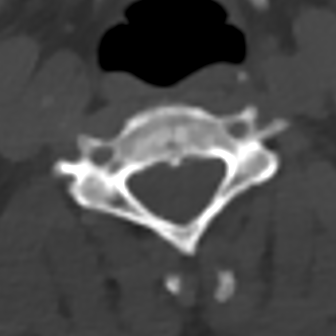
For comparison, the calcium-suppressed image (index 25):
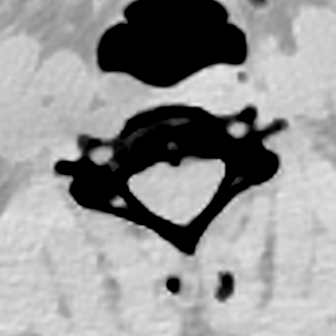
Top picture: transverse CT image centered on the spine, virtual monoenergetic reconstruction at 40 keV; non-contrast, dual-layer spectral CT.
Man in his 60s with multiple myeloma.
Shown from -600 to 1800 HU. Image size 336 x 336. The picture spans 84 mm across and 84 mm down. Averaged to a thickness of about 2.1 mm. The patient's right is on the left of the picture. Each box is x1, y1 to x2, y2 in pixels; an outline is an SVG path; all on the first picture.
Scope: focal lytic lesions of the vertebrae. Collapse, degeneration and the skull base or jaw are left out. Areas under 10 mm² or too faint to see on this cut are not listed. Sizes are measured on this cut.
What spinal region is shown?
The slice lies in the cervical spine.
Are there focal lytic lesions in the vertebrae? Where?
No lytic lesion was outlined on this cut.